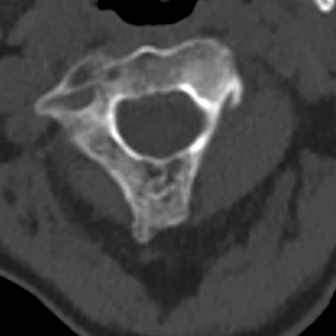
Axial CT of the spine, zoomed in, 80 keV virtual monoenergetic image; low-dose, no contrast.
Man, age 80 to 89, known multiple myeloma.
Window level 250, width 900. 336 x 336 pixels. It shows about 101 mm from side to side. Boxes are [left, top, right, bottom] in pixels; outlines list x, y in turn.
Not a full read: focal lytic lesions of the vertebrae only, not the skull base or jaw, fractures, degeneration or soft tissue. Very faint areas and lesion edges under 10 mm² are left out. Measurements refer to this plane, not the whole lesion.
The slice passes through C2.
Spine lesions on this image:
| Finding | Size | Location |
|---|---|---|
| focal lytic lesion | 9 mm | [70, 62, 92, 84] |